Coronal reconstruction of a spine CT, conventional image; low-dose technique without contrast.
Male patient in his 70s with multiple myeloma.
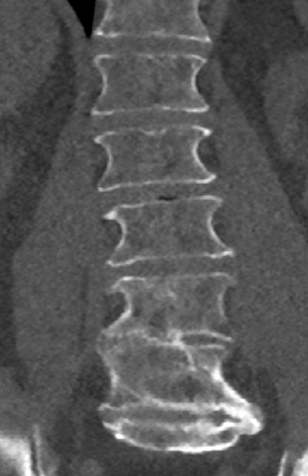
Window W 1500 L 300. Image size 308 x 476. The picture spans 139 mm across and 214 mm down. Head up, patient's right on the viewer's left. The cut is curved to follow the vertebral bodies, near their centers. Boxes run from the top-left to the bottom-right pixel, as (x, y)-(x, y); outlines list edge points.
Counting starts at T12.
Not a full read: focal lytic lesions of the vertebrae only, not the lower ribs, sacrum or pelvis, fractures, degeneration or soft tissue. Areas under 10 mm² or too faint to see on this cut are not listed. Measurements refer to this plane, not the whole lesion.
Vertebrae in view: T12 to L5.
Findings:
5 mm focal lytic lesion, at (166, 161)-(175, 168). Focal lytic lesion, 7 mm, at (174, 229)-(187, 242). Focal lytic lesion, 9 mm, at (133, 298)-(144, 316). 10 mm focal lytic lesion, at (148, 309)-(164, 331). 11 mm focal lytic lesion, at (180, 376)-(201, 400).
Total: five focal lytic lesions.